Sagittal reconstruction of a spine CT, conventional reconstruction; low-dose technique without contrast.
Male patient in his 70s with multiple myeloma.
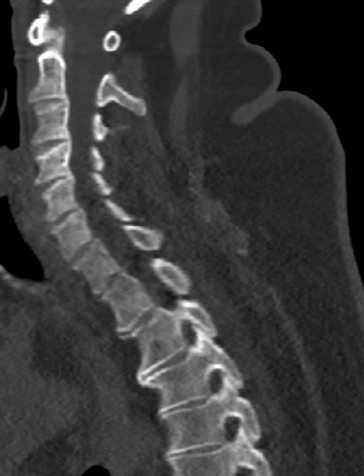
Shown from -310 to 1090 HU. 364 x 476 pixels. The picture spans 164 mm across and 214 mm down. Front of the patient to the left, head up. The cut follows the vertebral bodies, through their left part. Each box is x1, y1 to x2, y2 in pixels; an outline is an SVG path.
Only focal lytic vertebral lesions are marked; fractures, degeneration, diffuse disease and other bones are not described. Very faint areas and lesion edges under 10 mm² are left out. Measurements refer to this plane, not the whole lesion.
Vertebrae in view: C1 to T5.
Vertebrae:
C1: x1=26 y1=12 x2=121 y2=49
C2: x1=28 y1=30 x2=146 y2=115
C3: x1=33 y1=98 x2=108 y2=143
C4: x1=35 y1=140 x2=103 y2=183
C5: x1=42 y1=173 x2=112 y2=221
C6: x1=50 y1=200 x2=131 y2=258
C7: x1=73 y1=225 x2=162 y2=292
T1: x1=102 y1=259 x2=189 y2=330
T2: x1=131 y1=300 x2=216 y2=381
T3: x1=140 y1=327 x2=242 y2=411
T4: x1=161 y1=376 x2=260 y2=453
T5: x1=169 y1=425 x2=270 y2=475
Recorded lesions:
No lytic lesion was outlined on this cut.